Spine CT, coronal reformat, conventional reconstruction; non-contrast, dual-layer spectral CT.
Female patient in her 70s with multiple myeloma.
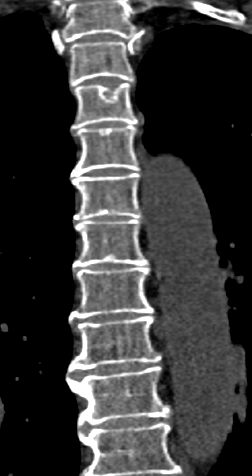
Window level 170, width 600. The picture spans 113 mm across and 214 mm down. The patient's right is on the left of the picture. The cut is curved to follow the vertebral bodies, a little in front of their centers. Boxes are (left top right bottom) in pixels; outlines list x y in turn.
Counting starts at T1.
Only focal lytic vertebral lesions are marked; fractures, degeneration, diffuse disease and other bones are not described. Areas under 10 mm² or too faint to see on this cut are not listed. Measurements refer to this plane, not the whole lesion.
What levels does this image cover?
Vertebrae in view: T1 to T10.
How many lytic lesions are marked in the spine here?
Three focal osteolytic lesions.
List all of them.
4 x 3 mm focal osteolytic lesion, at (105 57 111 65).
17 x 7 mm focal osteolytic lesion, in 2 parts (size of the first), outline (90 224 93 229 96 228 100 235 100 246 98 253 94 258 84 260 85 256 89 254 87 231) and (128 244 135 258).
6 x 4 mm focal osteolytic lesion, at (98 442 109 451).